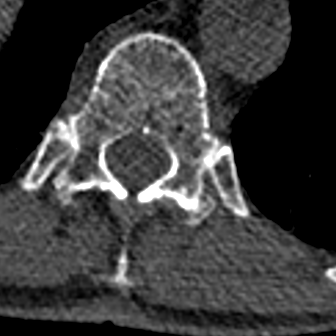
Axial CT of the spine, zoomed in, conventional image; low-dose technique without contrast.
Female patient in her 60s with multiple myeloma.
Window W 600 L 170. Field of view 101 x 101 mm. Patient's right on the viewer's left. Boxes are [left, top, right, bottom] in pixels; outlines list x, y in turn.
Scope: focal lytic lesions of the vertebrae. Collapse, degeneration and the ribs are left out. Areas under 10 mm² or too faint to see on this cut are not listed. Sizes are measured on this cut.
The slice lies in the thoracic spine.
The vertebra's cross-section is at [52, 31, 217, 223].
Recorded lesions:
[{"label": "focal osteolytic lesion", "size": "12 mm", "location": "[72, 144, 95, 179]"}]